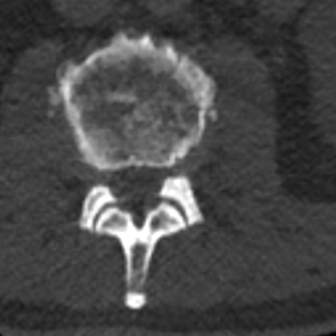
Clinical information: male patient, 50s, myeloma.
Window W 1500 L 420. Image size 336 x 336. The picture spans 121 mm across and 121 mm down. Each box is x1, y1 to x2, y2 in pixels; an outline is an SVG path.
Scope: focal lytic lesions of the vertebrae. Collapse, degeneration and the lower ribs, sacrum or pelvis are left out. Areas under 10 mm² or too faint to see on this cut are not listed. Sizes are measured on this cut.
Axial CT slice, enlarged on the vertebra, conventional image; low-dose, no contrast.
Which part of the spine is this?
Region: lumbar spine.
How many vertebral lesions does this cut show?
One osteolytic lesion.
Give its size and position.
Osteolytic lesion, 44 by 18 mm, seen as 2 separate areas, of which the first was measured, outline M135 60L140 62L142 71L154 75L168 74L184 90L185 99L195 106V122L187 123L183 119L181 113L186 107L185 103L171 99L166 87L157 89L150 96H136L135 85L129 86L123 78L118 88L112 91H92L87 94L77 92V88L99 66H113L118 71H125Z and outline M168 108L174 114V119L168 120L166 124L183 129L185 132L183 136H179L176 131H161L159 129L162 124L160 111Z.